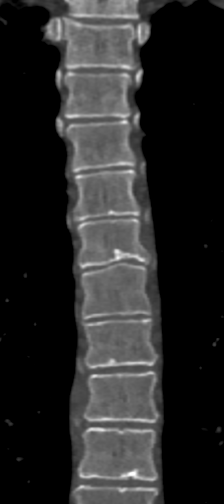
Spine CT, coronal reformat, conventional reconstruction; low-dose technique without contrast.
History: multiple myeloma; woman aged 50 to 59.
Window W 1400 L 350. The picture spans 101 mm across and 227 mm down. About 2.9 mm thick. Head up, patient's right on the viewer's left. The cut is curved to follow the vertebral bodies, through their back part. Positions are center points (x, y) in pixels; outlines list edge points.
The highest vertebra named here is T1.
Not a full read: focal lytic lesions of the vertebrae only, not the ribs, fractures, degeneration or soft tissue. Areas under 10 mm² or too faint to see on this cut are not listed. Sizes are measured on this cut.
Vertebrae in view: T1 to T11.
Lesions:
No focal lytic lesion is marked on this image.